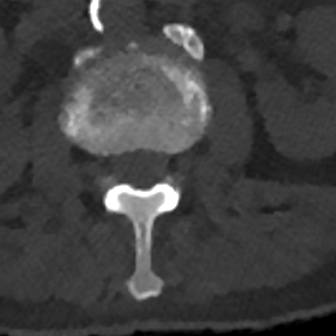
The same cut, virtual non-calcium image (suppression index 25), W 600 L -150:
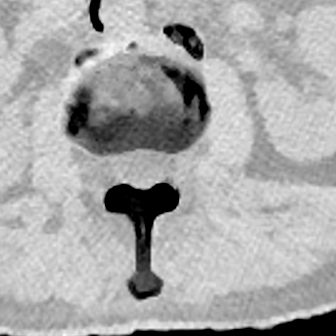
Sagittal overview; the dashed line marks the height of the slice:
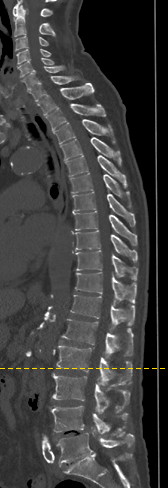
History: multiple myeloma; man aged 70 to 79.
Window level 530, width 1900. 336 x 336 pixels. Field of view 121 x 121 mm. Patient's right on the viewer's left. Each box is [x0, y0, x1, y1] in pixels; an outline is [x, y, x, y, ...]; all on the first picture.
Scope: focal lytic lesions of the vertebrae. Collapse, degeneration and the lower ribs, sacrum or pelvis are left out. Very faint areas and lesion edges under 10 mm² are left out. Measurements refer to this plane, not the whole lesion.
First image: transverse CT image centered on the spine, monoenergetic 40 keV image; low-dose, no contrast.
Levels in the slice: L2 and L3.
Vertebra: [61, 49, 210, 298].
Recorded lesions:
No focal lytic lesion is marked on this image.